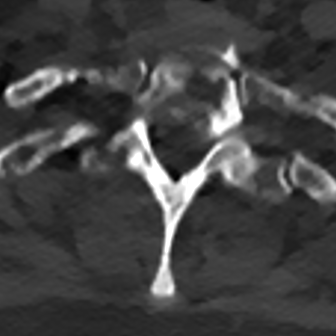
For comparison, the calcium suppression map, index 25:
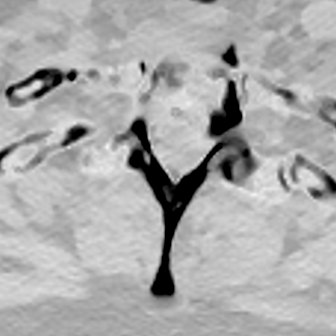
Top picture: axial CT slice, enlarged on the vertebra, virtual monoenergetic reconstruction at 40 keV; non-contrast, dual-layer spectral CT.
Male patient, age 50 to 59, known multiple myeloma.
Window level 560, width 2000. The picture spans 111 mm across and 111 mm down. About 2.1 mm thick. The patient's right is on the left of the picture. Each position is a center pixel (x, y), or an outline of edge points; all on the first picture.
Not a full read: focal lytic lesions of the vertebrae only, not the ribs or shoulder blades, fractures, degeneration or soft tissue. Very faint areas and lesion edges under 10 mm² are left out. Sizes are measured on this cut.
Region: thoracic spine.
Lesions:
[{"label": "osteolytic lesion", "size": "14 x 9 mm", "location": "center (204, 88)"}]